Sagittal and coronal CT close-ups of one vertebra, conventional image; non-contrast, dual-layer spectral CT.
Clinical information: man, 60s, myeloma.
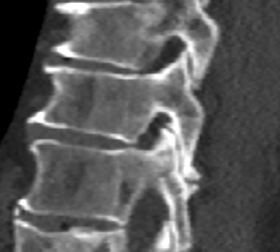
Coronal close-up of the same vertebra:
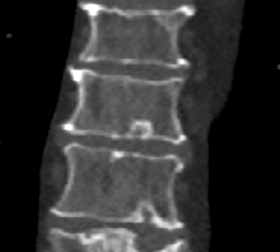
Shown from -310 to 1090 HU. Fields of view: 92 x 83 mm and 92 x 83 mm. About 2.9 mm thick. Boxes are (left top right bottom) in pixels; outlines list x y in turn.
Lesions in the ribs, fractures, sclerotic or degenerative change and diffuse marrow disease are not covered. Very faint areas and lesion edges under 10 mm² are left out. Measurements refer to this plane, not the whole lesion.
Thoracic spine.
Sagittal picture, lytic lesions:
- Focal lytic lesion, 13 x 6 mm, at (75 78 94 116); mean about 60 HU.
- Focal lytic lesion, 12 x 7 mm, at (66 161 86 194); mean about 40 HU.
- Focal lytic lesion, 7 x 3 mm, at (122 182 130 202).
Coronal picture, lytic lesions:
Focal lytic lesion, 13 x 4 mm, at (88 80 102 118).
Focal lytic lesion, 5 x 3 mm, seen as 2 separate areas, of which the first was measured, (103 171 111 185) and (91 163 99 180).
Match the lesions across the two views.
The lesion at (75 78 94 116) (sagittal) is the one at (88 80 102 118) (coronal): 6 mm front to back, 5 mm side to side, 13 mm tall.